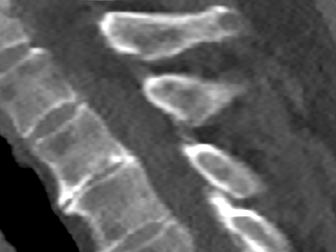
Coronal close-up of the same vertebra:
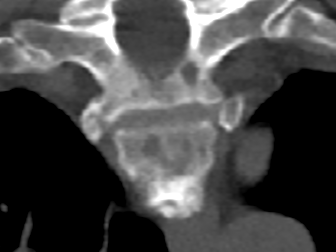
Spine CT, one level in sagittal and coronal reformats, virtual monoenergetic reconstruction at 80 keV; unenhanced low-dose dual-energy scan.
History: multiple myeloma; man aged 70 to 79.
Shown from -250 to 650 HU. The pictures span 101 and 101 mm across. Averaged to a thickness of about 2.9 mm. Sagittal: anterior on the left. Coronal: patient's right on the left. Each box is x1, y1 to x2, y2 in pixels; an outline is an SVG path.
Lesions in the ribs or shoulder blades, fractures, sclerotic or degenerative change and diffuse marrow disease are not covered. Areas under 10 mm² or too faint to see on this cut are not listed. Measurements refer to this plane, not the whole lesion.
The pictures show the cervical and thoracic spine.
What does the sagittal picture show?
- Partly shown focal lytic lesion, at x1=0 y1=86 x2=16 y2=101.
- 7 mm focal lytic lesion, at x1=49 y1=132 x2=69 y2=154.
- 4 mm focal lytic lesion, at x1=65 y1=166 x2=77 y2=177.
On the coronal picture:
- 6 mm focal lytic lesion, at x1=184 y1=68 x2=196 y2=86.
- 8 mm focal lytic lesion, at x1=142 y1=134 x2=162 y2=156.
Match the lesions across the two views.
Sagittal x1=49 y1=132 x2=69 y2=154 matches coronal x1=142 y1=134 x2=162 y2=156.